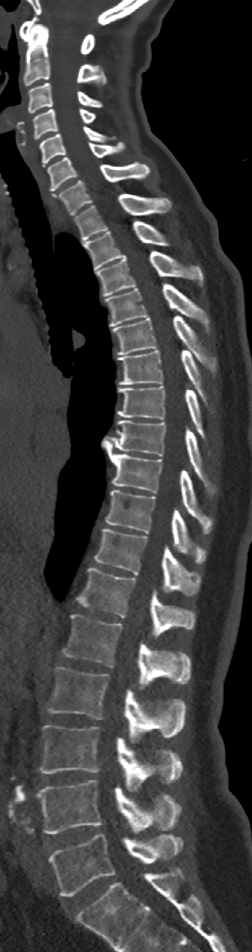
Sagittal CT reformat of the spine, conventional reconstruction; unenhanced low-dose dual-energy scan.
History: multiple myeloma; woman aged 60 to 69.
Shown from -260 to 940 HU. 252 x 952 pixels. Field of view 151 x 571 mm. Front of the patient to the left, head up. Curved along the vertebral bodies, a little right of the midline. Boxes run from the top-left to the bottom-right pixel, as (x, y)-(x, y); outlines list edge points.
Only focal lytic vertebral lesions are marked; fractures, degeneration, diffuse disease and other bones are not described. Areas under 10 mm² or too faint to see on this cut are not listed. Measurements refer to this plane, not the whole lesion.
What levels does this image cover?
Vertebrae in view: C1 to L5.
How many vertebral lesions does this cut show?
Two focal lytic lesions.
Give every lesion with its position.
7 x 5 mm focal lytic lesion, at (123, 499)-(130, 508).
6 x 5 mm focal lytic lesion, at (112, 537)-(119, 545).